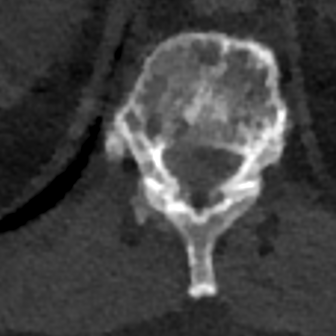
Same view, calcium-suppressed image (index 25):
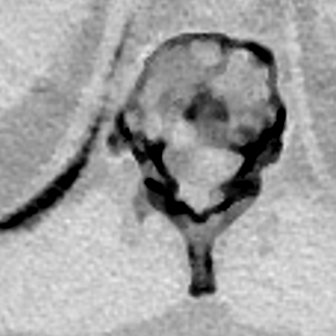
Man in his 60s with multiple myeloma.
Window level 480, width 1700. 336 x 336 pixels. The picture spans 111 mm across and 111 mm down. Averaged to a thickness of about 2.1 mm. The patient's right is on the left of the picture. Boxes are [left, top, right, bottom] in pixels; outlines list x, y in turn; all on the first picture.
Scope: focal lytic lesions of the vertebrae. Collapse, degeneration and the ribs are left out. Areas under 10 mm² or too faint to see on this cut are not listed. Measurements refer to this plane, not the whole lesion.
Top picture: axial CT slice, enlarged on the vertebra, 40 keV virtual monoenergetic image; unenhanced low-dose dual-energy scan.
Region: thoracic spine.
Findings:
7 x 4 mm lytic lesion, at [126, 111, 139, 130]. 12 x 7 mm lytic lesion, in 2 parts (size of the first), [141, 75, 167, 103] and [147, 113, 161, 138]. 7 x 4 mm lytic lesion, at [175, 119, 187, 138]. 19 x 10 mm lytic lesion, in 2 parts (size of the first), outline [234, 51, 246, 52, 245, 68, 257, 71, 267, 70, 264, 80, 267, 90, 265, 99, 261, 100, 258, 95, 249, 97, 252, 83, 249, 80, 242, 81, 240, 74, 230, 72, 225, 58] and [191, 42, 220, 65].
Summary: four lytic lesions. The largest measures 19 x 10 mm.